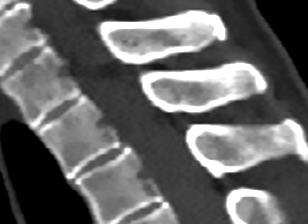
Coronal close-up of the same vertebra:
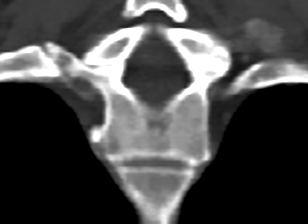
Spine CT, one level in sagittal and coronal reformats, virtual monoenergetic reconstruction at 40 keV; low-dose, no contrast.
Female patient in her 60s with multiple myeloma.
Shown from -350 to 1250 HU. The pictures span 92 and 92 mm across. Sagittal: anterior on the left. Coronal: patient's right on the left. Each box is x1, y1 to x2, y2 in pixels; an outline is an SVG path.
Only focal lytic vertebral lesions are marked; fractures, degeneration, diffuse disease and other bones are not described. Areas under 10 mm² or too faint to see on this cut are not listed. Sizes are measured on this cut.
The pictures show the cervical and thoracic spine.
Centered on T2. Neighbors in view: C7, T1, T3 and T4.
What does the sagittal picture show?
No focal lytic lesion is marked on this image.
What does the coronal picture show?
No lytic lesion was outlined on this cut.